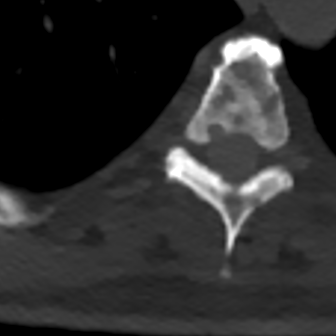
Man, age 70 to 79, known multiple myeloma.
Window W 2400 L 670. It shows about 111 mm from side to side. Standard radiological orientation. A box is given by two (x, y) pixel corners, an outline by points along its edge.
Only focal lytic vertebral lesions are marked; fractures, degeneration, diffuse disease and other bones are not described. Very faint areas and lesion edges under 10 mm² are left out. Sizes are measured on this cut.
Axial CT of the spine, zoomed in, monoenergetic 40 keV image; non-contrast, dual-layer spectral CT.
The slice lies in the thoracic spine.
The slice cuts parts of T4 and T5.
The vertebra's cross-section is at (166, 38)-(291, 272).
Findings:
[{"label": "focal lytic lesion", "size": "5 mm", "location": "(208, 124)-(221, 138)"},
{"label": "focal lytic lesion", "size": "8 mm", "location": "(214, 86)-(233, 107)"},
{"label": "focal lytic lesion", "size": "11 mm", "location": "(231, 62)-(257, 85)"},
{"label": "focal lytic lesion", "size": "7 mm", "location": "(264, 95)-(277, 111)"}]